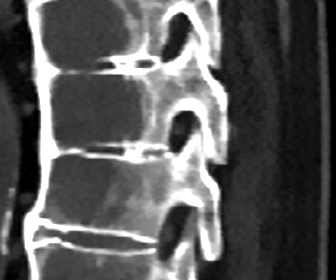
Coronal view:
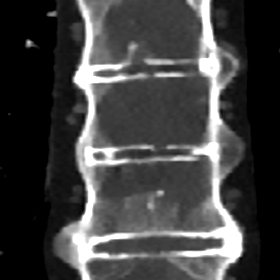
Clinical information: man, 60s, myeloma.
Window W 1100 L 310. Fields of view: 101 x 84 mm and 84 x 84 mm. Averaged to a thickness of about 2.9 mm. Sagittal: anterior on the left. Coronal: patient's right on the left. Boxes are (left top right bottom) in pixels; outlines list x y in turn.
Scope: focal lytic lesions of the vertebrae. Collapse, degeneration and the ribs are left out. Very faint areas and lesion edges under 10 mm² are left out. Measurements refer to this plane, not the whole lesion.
Sagittal and coronal CT close-ups of one vertebra, 40 keV virtual monoenergetic image; low-dose, no contrast.
Thoracic spine.
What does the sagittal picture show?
| Finding | Size | Location |
|---|---|---|
| focal osteolytic lesion | partly visible | outline (51 0 112 0 122 12 122 24 128 31 125 48 95 61 52 61 45 46 42 13 42 7) |
| focal osteolytic lesion | 30 x 22 mm | outline (84 72 118 74 135 84 141 105 137 139 98 139 88 145 61 145 55 139 51 113 55 81 61 75) |
| focal osteolytic lesion | 26 x 20 mm | outline (69 154 112 162 115 173 109 178 109 190 102 203 105 208 115 208 111 223 105 223 106 218 94 218 85 224 79 218 65 217 48 198 55 159) |
| focal osteolytic lesion | partly visible | (42 249 148 279) |
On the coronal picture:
| Label | Size on this cut | Position |
|---|---|---|
| focal osteolytic lesion | partly visible | outline (113 0 185 0 202 19 195 62 145 56 137 63 134 57 138 47 133 41 127 46 126 58 115 61 105 30 105 13) |
| focal osteolytic lesion | 36 x 21 mm | outline (195 74 208 80 208 115 200 144 171 142 159 148 116 146 105 140 95 106 113 83) |
| focal osteolytic lesion | 35 x 20 mm | outline (201 155 208 158 212 191 200 197 195 207 188 208 185 219 178 225 177 206 170 203 161 188 145 191 139 184 137 193 132 191 119 202 112 196 99 196 107 167 197 161) |
| focal osteolytic lesion | partly visible | (86 257 193 279) |
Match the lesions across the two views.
The lesion at (51 72 141 145) (sagittal) is the one at (95 74 208 148) (coronal): 27 mm front to back, 34 mm side to side, 22 mm tall.
The lesion at (48 154 115 224) (sagittal) is the one at (99 155 212 225) (coronal): 20 mm front to back, 34 mm side to side, 21 mm tall.